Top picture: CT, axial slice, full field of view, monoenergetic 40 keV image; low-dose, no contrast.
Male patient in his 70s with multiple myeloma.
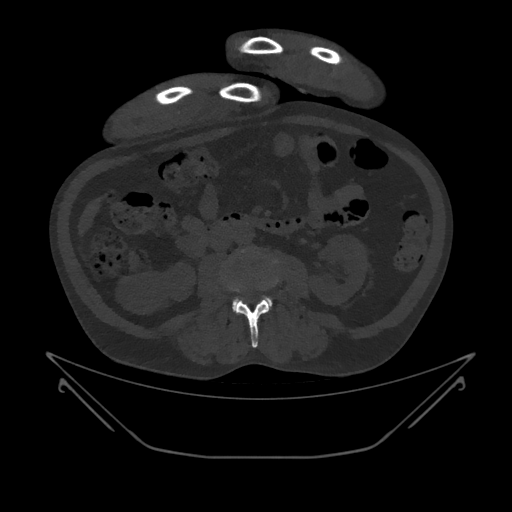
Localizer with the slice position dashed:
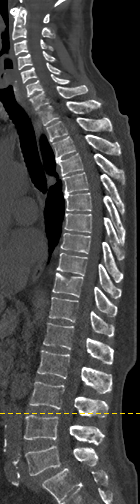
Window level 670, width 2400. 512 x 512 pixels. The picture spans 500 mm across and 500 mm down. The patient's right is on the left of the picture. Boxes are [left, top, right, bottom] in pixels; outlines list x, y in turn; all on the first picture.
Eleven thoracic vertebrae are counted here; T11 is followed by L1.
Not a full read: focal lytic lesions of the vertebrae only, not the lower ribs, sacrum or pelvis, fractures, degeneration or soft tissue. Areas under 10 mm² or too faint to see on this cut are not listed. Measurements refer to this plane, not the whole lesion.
Levels in the slice: L3 and L4.
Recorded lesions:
No lytic lesion is recorded on this cut.